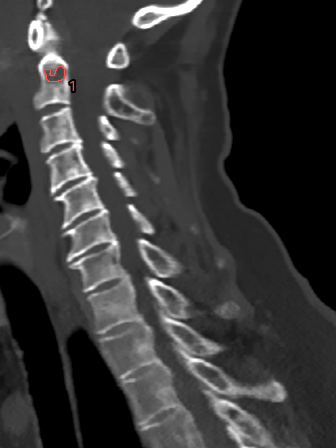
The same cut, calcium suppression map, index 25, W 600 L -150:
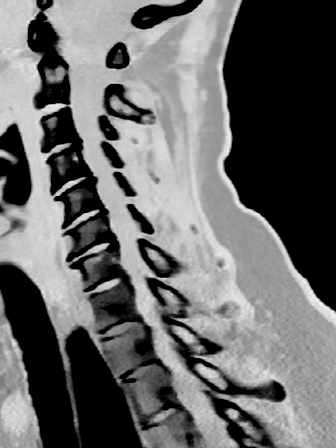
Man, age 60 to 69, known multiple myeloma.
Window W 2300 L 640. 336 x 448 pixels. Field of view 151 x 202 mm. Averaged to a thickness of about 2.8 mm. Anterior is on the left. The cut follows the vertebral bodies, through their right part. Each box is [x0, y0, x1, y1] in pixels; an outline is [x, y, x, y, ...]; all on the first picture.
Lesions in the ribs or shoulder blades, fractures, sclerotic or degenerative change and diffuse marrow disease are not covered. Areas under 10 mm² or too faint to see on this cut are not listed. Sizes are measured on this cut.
First image: sagittal CT reformat of the spine, virtual monoenergetic reconstruction at 40 keV; non-contrast, dual-layer spectral CT.
Levels shown: C1 to T5.
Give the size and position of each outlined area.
1. 0.9 x 0.6 cm osteolytic lesion, at [45, 67, 63, 80].